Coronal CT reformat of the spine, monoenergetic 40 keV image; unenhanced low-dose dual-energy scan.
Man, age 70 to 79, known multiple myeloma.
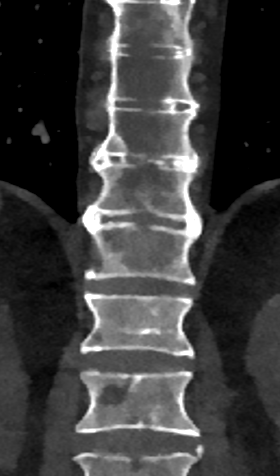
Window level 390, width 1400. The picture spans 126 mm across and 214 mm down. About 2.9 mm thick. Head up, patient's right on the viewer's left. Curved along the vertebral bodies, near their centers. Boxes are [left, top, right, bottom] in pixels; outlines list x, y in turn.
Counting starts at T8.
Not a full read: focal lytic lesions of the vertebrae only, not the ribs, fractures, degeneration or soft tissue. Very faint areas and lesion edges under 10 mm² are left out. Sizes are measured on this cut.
Levels shown: T8 to L3.
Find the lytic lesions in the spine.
22 x 20 mm lytic lesion, outline [128, 4, 148, 5, 151, 18, 164, 21, 163, 24, 166, 27, 161, 30, 161, 40, 141, 47, 132, 47, 128, 43, 120, 41, 123, 33, 130, 30, 124, 22]. 4 x 3 mm lytic lesion, at [180, 2, 188, 8]. Lytic lesion, 27 x 20 mm, outline [130, 56, 149, 56, 171, 61, 175, 72, 168, 81, 168, 91, 157, 99, 149, 100, 122, 96, 117, 64, 122, 57]. Lytic lesion, 26 x 19 mm, outline [122, 112, 146, 112, 150, 116, 159, 117, 159, 121, 163, 124, 166, 120, 170, 121, 170, 125, 163, 128, 160, 134, 166, 148, 154, 153, 129, 151, 121, 132, 117, 129, 119, 123, 117, 117]. Lytic lesion, 25 x 12 mm, seen as 2 separate areas, of which the first was measured, [118, 165, 173, 192] and [124, 195, 133, 203]. Lytic lesion, 9 x 4 mm, at [93, 253, 101, 271]. 9 x 5 mm lytic lesion, at [102, 229, 121, 241]. 14 x 9 mm lytic lesion, at [99, 385, 127, 405]. Lytic lesion, 6 x 3 mm, at [126, 417, 138, 423].
In all, nine lytic lesions on this image.